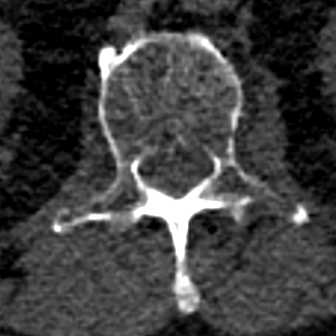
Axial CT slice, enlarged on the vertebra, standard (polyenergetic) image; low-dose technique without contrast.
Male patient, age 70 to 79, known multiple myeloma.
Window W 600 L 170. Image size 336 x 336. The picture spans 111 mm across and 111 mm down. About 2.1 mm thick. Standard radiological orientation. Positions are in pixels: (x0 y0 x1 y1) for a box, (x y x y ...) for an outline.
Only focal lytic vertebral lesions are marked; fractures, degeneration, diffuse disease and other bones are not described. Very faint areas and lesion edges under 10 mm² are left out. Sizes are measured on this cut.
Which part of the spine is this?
Region: lumbar spine.
The vertebra's cross-section is at (52 31 305 311).
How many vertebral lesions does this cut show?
Two lytic lesions.
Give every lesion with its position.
- Lytic lesion, 9 x 6 mm, at (108 114 133 136).
- Lytic lesion, 11 x 9 mm, at (196 114 225 145).